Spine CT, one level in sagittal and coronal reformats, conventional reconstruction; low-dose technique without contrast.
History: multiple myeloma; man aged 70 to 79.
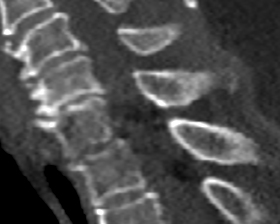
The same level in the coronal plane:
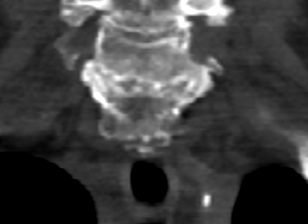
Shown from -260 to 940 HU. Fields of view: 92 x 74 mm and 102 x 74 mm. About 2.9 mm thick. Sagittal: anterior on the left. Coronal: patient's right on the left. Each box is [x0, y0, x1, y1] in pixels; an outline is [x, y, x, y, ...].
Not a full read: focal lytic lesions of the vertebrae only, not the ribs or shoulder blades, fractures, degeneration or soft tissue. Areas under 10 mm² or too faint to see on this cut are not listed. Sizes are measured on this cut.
Cervical and thoracic spine.
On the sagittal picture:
0.7 x 0.3 cm focal lytic lesion, at [62, 117, 73, 138].
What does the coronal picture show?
1.0 x 0.7 cm focal lytic lesion, outline [131, 98, 150, 98, 151, 101, 137, 119, 133, 118, 131, 111, 121, 110, 122, 103].
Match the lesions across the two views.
Sagittal [62, 117, 73, 138] matches coronal [121, 98, 151, 119]; AP 4 mm, transverse 10 mm, craniocaudal 7 mm.